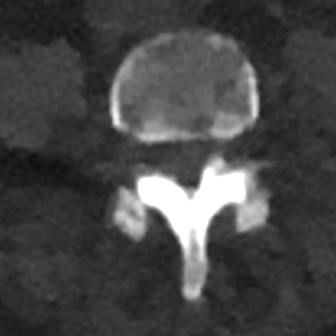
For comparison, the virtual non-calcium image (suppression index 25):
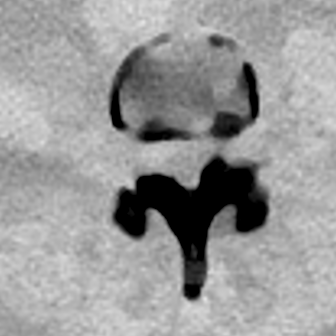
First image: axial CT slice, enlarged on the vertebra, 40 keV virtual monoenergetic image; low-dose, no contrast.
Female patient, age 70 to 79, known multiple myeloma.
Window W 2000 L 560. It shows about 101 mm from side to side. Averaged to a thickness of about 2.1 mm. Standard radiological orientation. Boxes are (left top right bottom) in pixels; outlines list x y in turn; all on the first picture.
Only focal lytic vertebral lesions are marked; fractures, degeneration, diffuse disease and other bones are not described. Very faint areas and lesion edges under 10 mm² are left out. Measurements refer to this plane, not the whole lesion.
The slice lies in the lumbar spine.
Findings:
No lytic lesion is recorded on this cut.